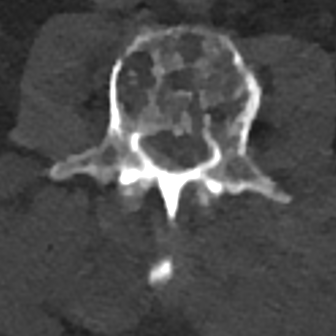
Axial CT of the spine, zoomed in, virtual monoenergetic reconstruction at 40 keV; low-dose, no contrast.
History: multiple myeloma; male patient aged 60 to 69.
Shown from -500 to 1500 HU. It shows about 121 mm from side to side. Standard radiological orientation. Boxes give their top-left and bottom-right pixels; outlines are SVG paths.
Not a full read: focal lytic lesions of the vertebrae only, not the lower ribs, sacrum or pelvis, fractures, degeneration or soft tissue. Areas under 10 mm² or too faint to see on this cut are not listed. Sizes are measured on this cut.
Region: lumbar spine.
Levels in the slice: L2 and L3.
The vertebra's cross-section is at x1=49 y1=27 x2=290 y2=218.
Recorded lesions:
[{"label": "lytic lesion", "size": "6 x 5 mm", "location": "x1=102 y1=147 x2=115 y2=164"},
{"label": "lytic lesion", "size": "33 x 28 mm", "location": "seen as 3 separate areas, of which the first was measured, outline M224 50L231 53V62L239 74V85L231 97L236 100L246 92L247 99L240 104L239 113L227 119L215 136L208 113L201 119V129L195 133L185 108H181L177 120H173V112L191 99V90L168 89L163 95L169 102L164 109L160 108L156 97L166 73L192 68L199 107L222 103L226 98L219 91H209L205 86L208 77L218 71L213 62Z, x1=116 y1=47 x2=155 y2=118 and x1=173 y1=33 x2=204 y2=63"}]